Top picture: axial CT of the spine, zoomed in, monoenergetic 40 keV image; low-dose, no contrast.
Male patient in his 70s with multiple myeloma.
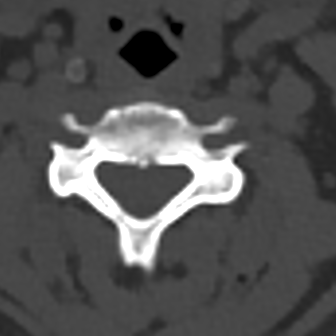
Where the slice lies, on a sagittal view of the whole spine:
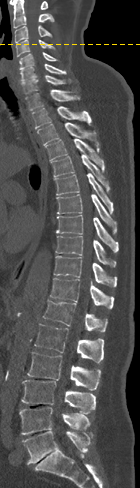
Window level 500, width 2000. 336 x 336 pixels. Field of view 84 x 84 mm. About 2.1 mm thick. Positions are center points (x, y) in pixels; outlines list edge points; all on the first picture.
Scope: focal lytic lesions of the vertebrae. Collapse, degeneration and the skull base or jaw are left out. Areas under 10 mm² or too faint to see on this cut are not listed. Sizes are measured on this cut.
This is C4.
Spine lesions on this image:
No lytic lesion is recorded on this cut.